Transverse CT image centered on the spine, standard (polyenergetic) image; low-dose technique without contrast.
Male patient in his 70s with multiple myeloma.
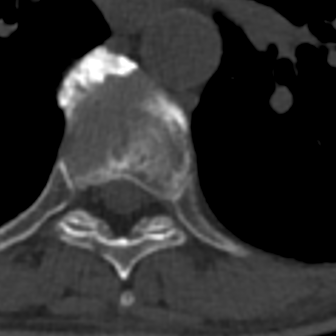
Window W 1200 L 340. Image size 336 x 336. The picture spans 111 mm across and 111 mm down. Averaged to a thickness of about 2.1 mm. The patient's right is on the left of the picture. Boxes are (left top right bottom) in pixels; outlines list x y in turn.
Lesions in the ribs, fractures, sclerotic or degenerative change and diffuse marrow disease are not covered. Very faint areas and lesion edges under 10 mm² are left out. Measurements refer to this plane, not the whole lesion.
The slice lies in the thoracic spine.
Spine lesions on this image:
No lytic lesion was outlined on this cut.